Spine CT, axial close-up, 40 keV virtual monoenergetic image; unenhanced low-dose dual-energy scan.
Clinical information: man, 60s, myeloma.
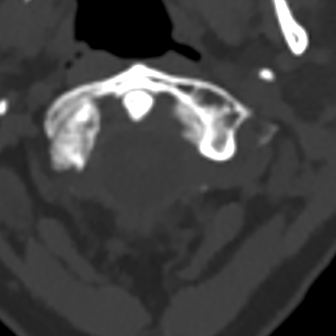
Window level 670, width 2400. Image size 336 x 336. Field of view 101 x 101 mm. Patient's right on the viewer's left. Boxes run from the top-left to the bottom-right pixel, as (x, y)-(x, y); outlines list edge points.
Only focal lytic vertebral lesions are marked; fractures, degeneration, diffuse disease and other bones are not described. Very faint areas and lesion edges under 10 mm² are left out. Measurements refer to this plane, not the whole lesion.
Levels in the slice: C1 and C2.
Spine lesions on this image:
No lytic lesion is recorded on this cut.